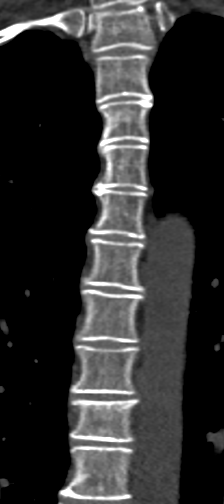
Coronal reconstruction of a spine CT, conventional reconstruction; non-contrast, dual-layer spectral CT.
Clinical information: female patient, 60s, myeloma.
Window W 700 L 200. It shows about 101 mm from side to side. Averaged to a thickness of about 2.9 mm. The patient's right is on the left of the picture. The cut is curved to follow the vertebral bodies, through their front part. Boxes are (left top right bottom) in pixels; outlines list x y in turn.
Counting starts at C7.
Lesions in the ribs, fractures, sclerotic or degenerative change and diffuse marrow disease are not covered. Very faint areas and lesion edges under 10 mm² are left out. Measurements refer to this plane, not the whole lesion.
The image shows C7 to T10.
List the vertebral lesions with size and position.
[{"label": "osteolytic lesion", "size": "5 mm", "location": "(102 63 112 71)"},
{"label": "osteolytic lesion", "size": "7 mm", "location": "(130 122 142 135)"},
{"label": "osteolytic lesion", "size": "14 mm", "location": "seen as 2 separate areas, of which the first was measured, (113 152 121 181) and (126 166 140 183)"},
{"label": "osteolytic lesion", "size": "6 mm", "location": "(128 196 136 207)"},
{"label": "osteolytic lesion", "size": "6 mm", "location": "(117 355 128 365)"},
{"label": "osteolytic lesion", "size": "5 mm", "location": "(87 478 97 485)"}]